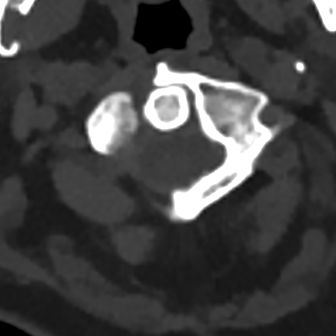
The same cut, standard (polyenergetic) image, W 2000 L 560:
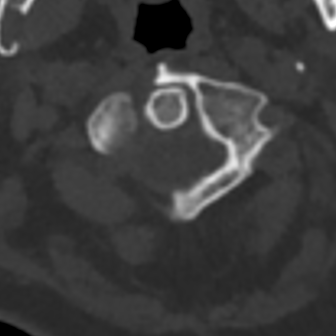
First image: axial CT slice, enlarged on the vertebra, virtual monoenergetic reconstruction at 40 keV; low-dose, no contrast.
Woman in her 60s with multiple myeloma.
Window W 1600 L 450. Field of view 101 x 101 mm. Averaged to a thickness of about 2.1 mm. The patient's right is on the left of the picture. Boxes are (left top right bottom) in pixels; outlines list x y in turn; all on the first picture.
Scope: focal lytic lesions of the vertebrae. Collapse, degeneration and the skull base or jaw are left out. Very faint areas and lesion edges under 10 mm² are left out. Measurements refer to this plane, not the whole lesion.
Levels in the slice: C1 and C2.
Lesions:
No focal lytic lesion is marked on this image.